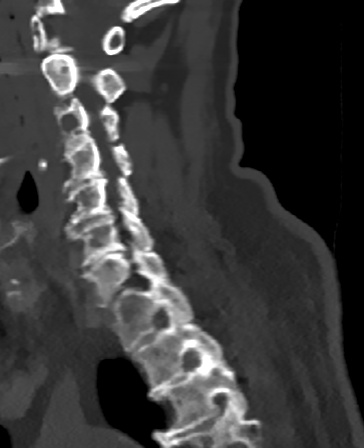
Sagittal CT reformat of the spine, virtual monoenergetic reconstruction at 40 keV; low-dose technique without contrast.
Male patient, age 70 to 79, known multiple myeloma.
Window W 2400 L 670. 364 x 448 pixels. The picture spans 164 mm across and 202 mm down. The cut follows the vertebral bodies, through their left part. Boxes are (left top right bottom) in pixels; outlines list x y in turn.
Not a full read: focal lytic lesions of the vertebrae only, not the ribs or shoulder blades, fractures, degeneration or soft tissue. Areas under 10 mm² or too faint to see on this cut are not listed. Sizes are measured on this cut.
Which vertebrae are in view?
Vertebrae in view: C1 to T4.
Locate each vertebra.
C1: (31 15 124 55)
C2: (43 54 124 101)
C3: (56 98 118 144)
C4: (64 135 131 186)
C5: (67 176 137 231)
C6: (69 212 152 265)
C7: (84 246 165 306)
T1: (112 277 191 350)
T2: (134 309 224 392)
T3: (157 352 247 437)
T4: (169 402 261 447)
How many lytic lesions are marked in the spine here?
Four focal osteolytic lesions.
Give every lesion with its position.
- Focal osteolytic lesion, 8 x 7 mm, at (62 115 76 130).
- Focal osteolytic lesion, 9 x 2 mm, at (80 191 88 209).
- Focal osteolytic lesion, 11 x 8 mm, at (121 304 138 328).
- Focal osteolytic lesion, partly visible, at (201 436 211 447).